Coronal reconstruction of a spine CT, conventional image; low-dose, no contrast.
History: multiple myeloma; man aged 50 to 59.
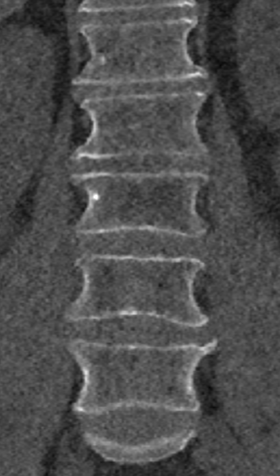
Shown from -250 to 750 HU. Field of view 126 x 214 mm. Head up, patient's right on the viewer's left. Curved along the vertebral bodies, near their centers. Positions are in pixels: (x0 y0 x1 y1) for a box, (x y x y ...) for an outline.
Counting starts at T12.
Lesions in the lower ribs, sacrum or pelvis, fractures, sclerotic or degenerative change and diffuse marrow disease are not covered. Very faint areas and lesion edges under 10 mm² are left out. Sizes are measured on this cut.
The image shows T12 to L5.
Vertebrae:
T12: (78 0 195 11)
L1: (74 18 205 84)
L2: (74 92 205 159)
L3: (73 172 207 236)
L4: (68 255 208 325)
L5: (69 340 216 412)
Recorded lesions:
No lytic lesion is recorded on this cut.